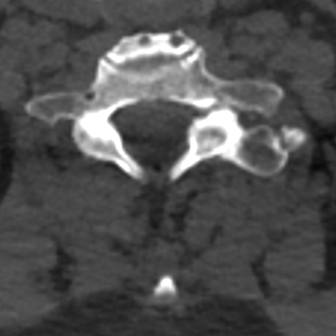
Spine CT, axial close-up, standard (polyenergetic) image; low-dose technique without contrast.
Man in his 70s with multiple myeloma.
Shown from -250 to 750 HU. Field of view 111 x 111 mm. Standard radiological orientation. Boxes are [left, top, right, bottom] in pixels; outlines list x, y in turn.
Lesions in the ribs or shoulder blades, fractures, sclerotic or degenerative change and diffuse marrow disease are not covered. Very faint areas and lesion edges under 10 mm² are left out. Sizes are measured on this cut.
Region: cervical and thoracic spine.
Spine lesions on this image:
No lytic lesion is recorded on this cut.